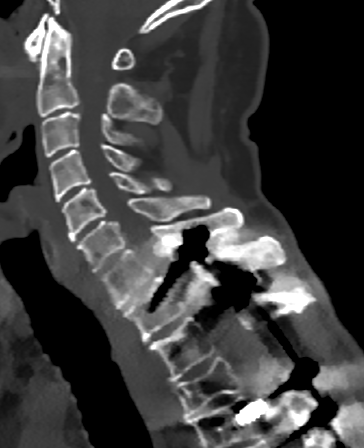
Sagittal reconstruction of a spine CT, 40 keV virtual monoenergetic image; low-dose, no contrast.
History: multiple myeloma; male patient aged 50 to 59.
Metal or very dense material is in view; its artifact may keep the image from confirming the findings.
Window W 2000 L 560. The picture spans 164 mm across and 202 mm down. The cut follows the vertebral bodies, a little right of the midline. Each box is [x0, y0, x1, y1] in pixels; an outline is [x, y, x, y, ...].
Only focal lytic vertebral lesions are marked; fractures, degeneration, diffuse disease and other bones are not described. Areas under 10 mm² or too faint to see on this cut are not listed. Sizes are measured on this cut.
Vertebrae in view: C1 to T5.
Levels:
C1: [25, 14, 135, 70]; C2: [36, 19, 161, 123]; C3: [40, 111, 135, 156]; C4: [49, 145, 135, 200]; C5: [62, 172, 169, 240]; C6: [77, 196, 209, 271]; C7: [101, 208, 241, 307]; T1: [125, 239, 282, 340]; T2: [149, 289, 307, 380]; T3: [179, 358, 239, 418]; T4: [188, 394, 327, 447]; T5: [253, 433, 328, 447]
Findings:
Osteolytic lesion, 0.6 x 0.5 cm, in 2 parts (size of the first), [43, 74, 54, 84] and [58, 58, 65, 70]. Osteolytic lesion, 0.6 x 0.3 cm, at [82, 200, 93, 206]. Osteolytic lesion, 0.5 x 0.3 cm, at [106, 229, 115, 236]. 1.7 x 1.1 cm osteolytic lesion, outline [219, 362, 224, 364, 225, 380, 226, 384, 229, 386, 205, 394, 201, 391, 199, 382, 208, 380].
Summary: four osteolytic lesions. The largest measures 1.7 x 1.1 cm.